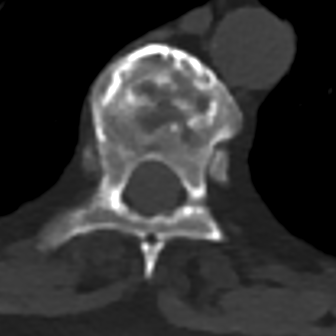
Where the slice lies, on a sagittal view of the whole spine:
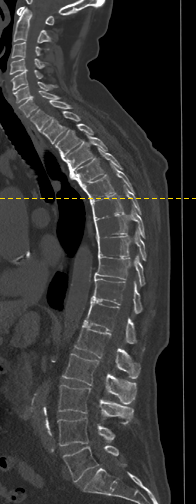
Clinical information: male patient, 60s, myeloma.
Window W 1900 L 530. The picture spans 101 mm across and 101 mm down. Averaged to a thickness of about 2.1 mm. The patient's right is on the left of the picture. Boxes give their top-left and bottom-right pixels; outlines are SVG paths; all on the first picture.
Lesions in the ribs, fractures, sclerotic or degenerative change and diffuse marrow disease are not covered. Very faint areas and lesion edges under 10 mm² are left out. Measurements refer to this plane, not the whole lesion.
Top picture: transverse CT image centered on the spine, 40 keV virtual monoenergetic image; non-contrast, dual-layer spectral CT.
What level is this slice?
The slice cuts parts of T6 and T7.
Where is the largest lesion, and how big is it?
Osteolytic lesion, 17 x 10 mm, seen as 2 separate areas, of which the first was measured, outline M161 104L175 106L186 114L188 140H181L180 135L184 128L181 122L166 121L150 133L142 130L138 114L149 112Z and x1=197 y1=96 x2=211 y2=111.